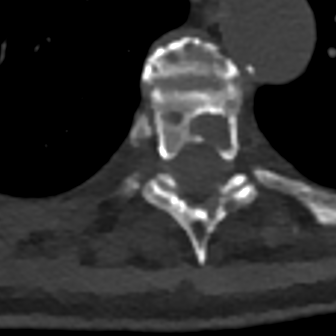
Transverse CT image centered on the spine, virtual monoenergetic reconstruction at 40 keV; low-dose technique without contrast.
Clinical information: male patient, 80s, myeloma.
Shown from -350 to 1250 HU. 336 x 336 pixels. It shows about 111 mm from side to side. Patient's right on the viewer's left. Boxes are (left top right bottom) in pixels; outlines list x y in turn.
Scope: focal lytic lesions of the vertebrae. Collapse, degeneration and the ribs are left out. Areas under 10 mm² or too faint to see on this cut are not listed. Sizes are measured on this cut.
Region: thoracic spine.
Recorded lesions:
5 mm focal osteolytic lesion, at (169 112 180 122). 16 mm focal osteolytic lesion, at (190 115 230 149).
In all, two focal osteolytic lesions on this image. Largest: 16 mm.